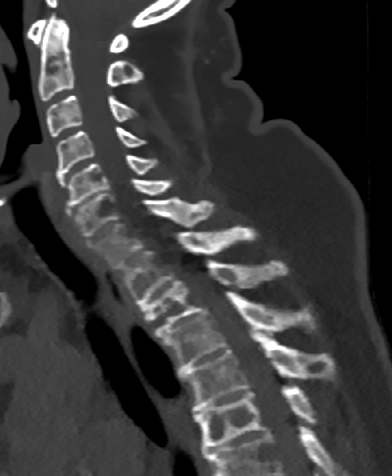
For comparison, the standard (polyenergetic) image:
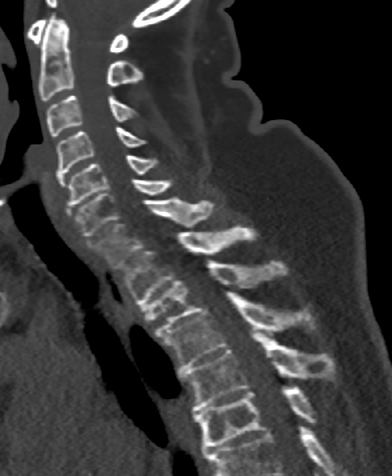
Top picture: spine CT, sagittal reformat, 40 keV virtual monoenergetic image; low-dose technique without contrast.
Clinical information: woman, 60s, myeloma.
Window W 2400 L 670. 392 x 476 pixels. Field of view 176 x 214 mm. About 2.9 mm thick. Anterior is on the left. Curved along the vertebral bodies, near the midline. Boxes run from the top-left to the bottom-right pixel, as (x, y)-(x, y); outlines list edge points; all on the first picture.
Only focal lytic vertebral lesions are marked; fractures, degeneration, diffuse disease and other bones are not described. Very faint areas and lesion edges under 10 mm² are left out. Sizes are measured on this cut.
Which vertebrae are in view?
The image shows C1 to T6.
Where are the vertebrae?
C1: (28, 20)-(127, 52)
C2: (39, 14)-(142, 100)
C3: (47, 96)-(135, 136)
C4: (56, 127)-(146, 179)
C5: (61, 155)-(157, 206)
C6: (67, 180)-(172, 236)
C7: (90, 198)-(213, 268)
T1: (126, 227)-(255, 310)
T2: (145, 260)-(285, 335)
T3: (163, 292)-(313, 371)
T4: (183, 332)-(335, 410)
T5: (195, 386)-(316, 445)
T6: (206, 427)-(345, 475)
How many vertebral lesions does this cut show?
Nine focal osteolytic lesions.
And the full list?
- Focal osteolytic lesion, 8 x 6 mm, at (45, 56)-(57, 73).
- Focal osteolytic lesion, 6 x 4 mm, at (91, 172)-(101, 180).
- Focal osteolytic lesion, 10 x 7 mm, at (97, 197)-(114, 216).
- Focal osteolytic lesion, 13 x 8 mm, outline (150, 272) (153, 273) (153, 282) (144, 290) (141, 296) (138, 296) (132, 287) (132, 281) (137, 274) (148, 275).
- Focal osteolytic lesion, 20 x 8 mm, outline (189, 298) (192, 300) (192, 303) (182, 311) (167, 316) (163, 323) (159, 325) (154, 324) (156, 317) (167, 311) (165, 303) (167, 299) (184, 304).
- Focal osteolytic lesion, 9 x 7 mm, at (182, 342)-(196, 361).
- Focal osteolytic lesion, 7 x 4 mm, at (200, 370)-(214, 379).
- Focal osteolytic lesion, 20 x 11 mm, outline (241, 407) (244, 407) (248, 411) (250, 420) (243, 425) (226, 426) (222, 435) (218, 439) (215, 439) (212, 436) (210, 428) (212, 416) (220, 415) (226, 411).
- Focal osteolytic lesion, 13 x 8 mm, outline (261, 443) (276, 444) (279, 448) (279, 457) (272, 461) (259, 461) (256, 458) (253, 458) (251, 455) (252, 452) (256, 451).